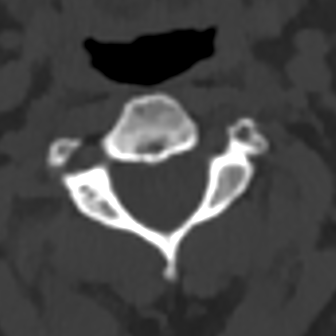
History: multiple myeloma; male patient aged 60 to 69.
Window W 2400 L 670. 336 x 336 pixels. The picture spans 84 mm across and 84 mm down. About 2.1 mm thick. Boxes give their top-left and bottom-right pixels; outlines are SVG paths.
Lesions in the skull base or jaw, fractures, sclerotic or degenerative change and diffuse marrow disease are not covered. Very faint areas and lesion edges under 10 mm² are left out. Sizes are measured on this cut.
Transverse CT image centered on the spine, virtual monoenergetic reconstruction at 40 keV; unenhanced low-dose dual-energy scan.
The slice passes through C2.
Spine lesions on this image:
No lytic lesion is recorded on this cut.